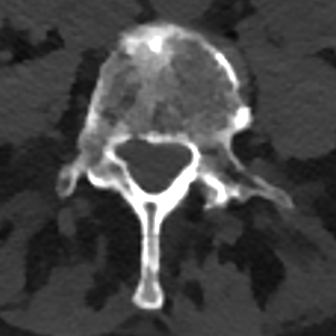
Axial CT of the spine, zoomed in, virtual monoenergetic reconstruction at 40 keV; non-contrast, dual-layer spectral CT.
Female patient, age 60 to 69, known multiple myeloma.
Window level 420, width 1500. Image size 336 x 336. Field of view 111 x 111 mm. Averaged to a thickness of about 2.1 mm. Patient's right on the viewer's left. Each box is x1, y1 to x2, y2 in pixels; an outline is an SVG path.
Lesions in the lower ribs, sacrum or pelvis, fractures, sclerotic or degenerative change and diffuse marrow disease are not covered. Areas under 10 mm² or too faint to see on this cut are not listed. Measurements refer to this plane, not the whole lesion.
The slice lies in the lumbar spine.
Lesions:
| Label | Size on this cut | Position |
|---|---|---|
| focal osteolytic lesion | 15 x 12 mm | seen as 3 separate areas, of which the first was measured, outline M175 96H178L184 111H192L190 117L184 118L174 103L167 106V111L179 124L186 125L185 129L166 130L162 133L152 130L150 121L156 103L165 99L172 100Z, x1=118 y1=90 x2=134 y2=109 and x1=103 y1=107 x2=117 y2=126 |